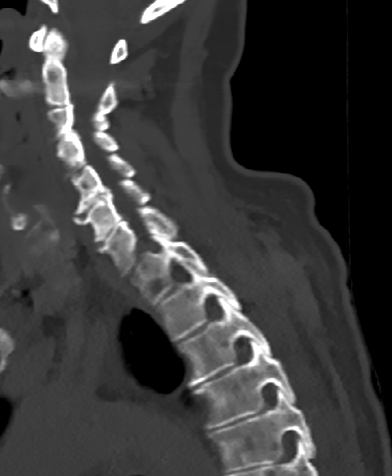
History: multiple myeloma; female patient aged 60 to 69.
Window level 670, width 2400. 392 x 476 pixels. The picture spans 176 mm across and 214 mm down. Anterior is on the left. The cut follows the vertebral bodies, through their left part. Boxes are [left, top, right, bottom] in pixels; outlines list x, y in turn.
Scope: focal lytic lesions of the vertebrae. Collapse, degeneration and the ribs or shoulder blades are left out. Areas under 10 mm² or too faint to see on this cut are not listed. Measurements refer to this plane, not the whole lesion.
Sagittal reconstruction of a spine CT, monoenergetic 40 keV image; unenhanced low-dose dual-energy scan.
Vertebrae in view: C1 to T6.
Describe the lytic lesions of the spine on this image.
7 x 6 mm focal lytic lesion, at [149, 279, 161, 293]. 6 x 4 mm focal lytic lesion, at [244, 437, 252, 449].
Summary: two focal lytic lesions.